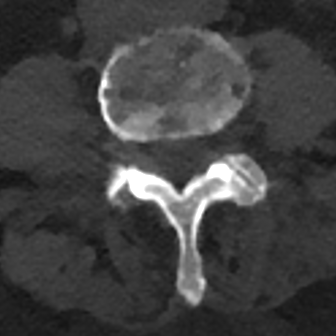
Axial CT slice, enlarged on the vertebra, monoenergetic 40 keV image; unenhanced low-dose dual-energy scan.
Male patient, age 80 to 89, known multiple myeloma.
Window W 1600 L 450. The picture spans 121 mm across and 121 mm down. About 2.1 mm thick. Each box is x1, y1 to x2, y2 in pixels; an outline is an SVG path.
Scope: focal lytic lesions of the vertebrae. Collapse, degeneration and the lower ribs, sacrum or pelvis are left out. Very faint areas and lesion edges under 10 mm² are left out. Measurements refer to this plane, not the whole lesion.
The slice lies in the lumbar spine.
Levels in the slice: L4 and L5.
The vertebra's cross-section is at x1=98 y1=26 x2=257 y2=304.
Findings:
8 x 4 mm osteolytic lesion, at x1=180 y1=42 x2=199 y2=58. Osteolytic lesion, 5 x 5 mm, at x1=231 y1=83 x2=244 y2=96.
In all, two osteolytic lesions on this image. Largest: 8 x 4 mm.